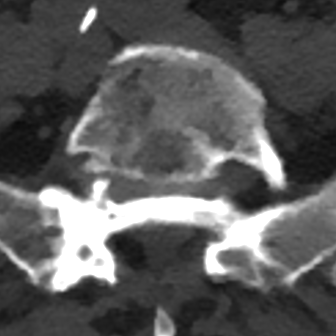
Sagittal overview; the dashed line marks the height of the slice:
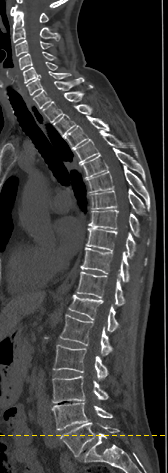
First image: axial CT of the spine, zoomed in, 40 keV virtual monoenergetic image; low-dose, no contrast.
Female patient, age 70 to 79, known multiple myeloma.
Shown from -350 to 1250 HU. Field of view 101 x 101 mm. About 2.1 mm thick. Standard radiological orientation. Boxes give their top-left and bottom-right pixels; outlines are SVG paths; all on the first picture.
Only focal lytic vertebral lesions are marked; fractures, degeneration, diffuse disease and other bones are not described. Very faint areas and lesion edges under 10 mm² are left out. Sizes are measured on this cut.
Level: L5.
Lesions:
Focal lytic lesion, 9 by 5 mm, at x1=207 y1=125 x2=233 y2=148.
Summary: one focal lytic lesion.